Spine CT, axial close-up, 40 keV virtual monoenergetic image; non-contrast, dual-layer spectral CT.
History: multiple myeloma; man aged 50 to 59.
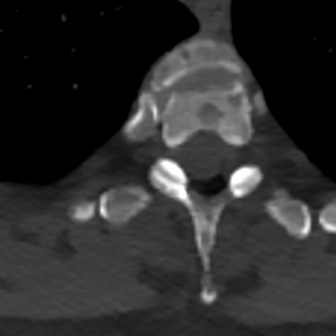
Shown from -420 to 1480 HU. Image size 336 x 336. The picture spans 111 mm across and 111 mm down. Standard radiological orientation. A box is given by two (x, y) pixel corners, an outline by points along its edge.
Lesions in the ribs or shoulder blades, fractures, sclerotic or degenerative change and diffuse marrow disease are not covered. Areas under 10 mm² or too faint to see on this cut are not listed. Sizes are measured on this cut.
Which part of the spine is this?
The slice lies in the thoracic spine.
The slice cuts parts of T2, T3 and T4.
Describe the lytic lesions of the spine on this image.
8 x 5 mm focal lytic lesion, at (198, 103)-(220, 117).